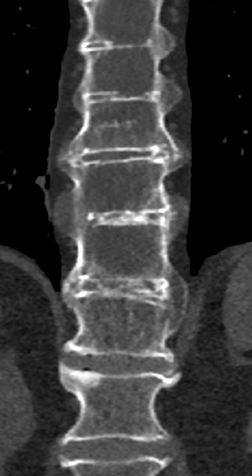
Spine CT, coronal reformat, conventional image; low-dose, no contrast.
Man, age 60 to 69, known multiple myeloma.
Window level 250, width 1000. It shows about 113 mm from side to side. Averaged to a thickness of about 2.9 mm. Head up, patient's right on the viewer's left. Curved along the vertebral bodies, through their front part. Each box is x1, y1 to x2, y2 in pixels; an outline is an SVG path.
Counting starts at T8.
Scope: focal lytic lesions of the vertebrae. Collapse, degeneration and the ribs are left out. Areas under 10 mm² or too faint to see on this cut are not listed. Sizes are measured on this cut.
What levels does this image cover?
Vertebrae in view: T8 to L3.
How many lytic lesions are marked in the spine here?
Six lytic lesions.
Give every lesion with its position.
Partly shown lytic lesion, outline M108 0H147L153 8L150 34L144 38H137L135 42L133 38L113 36L110 39L100 34L95 27L93 16L98 6L100 12L102 2Z.
29 mm lytic lesion, outline M133 47L149 51V57L153 61L150 88L140 94L98 89L93 77V63L109 51Z.
30 mm lytic lesion, outline M132 101L152 103L151 110L157 121L153 124V130L144 133L146 137L138 139L132 132V125L136 122L135 119H126L123 122L114 119L98 124L91 123V116L105 111L107 108L109 111L117 112L120 102Z.
34 mm lytic lesion, outline M121 163L125 164L129 172L133 165L136 168L146 164L148 198L138 205L126 200L122 208L89 210L82 202V183L89 167Z.
35 mm lytic lesion, outline M99 225L146 226L148 231L152 225L153 264L148 270L143 267L140 273L109 271L105 265L98 264L94 253L87 256L85 253L87 243L84 231L86 227Z.
28 mm lytic lesion, in 2 parts (size of the first), outline M98 297L133 301L129 304L127 316L129 325L126 348H119L116 344L113 348L109 347L103 335L100 338L96 335L94 337L91 329L85 324L84 317L89 308V298L94 300Z and outline M139 303L152 305L155 313L153 316V324H149L151 333L146 346L145 328L141 325V322L135 318L132 312L135 305Z.